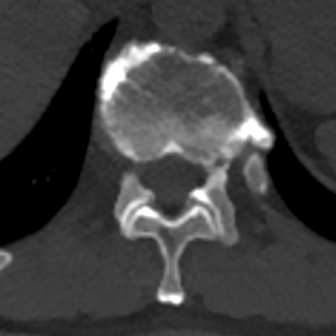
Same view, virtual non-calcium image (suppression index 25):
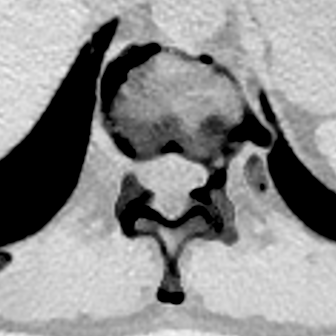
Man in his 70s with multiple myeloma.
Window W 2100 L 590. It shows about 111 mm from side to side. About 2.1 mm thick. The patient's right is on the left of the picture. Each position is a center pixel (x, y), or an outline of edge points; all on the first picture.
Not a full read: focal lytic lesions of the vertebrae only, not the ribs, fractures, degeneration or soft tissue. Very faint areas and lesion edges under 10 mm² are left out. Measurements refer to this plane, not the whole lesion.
Top picture: axial CT slice, enlarged on the vertebra, 40 keV virtual monoenergetic image; unenhanced low-dose dual-energy scan.
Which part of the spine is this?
Region: thoracic spine.
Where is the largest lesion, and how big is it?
11 by 7 mm osteolytic lesion, outline (162, 58) (173, 58) (176, 63) (182, 62) (190, 68) (187, 73) (173, 72) (171, 78) (165, 80) (161, 76) (162, 69) (158, 65).